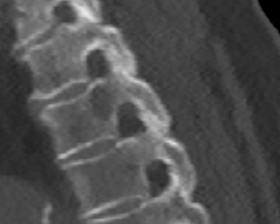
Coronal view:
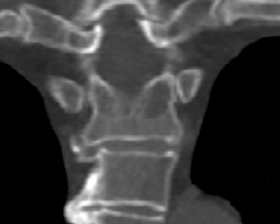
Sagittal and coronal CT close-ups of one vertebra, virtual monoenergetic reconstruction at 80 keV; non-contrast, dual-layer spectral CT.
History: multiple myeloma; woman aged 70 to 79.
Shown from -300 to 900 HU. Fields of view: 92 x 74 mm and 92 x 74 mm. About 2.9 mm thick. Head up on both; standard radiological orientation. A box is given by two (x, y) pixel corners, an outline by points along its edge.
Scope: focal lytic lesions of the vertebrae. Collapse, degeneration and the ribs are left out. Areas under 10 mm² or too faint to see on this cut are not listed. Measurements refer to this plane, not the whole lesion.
Thoracic spine.
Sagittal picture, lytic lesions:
- 1.2 x 0.7 cm focal lytic lesion, at (90, 84)-(112, 120).
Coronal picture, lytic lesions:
- 1.3 x 0.7 cm focal lytic lesion, at (144, 83)-(170, 118).
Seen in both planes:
Sagittal (90, 84)-(112, 120) matches coronal (144, 83)-(170, 118); AP 7 mm, transverse 9 mm, craniocaudal 12 mm.